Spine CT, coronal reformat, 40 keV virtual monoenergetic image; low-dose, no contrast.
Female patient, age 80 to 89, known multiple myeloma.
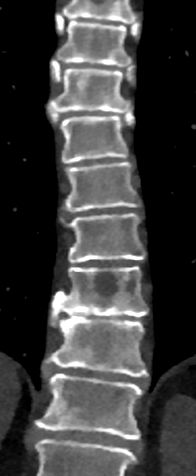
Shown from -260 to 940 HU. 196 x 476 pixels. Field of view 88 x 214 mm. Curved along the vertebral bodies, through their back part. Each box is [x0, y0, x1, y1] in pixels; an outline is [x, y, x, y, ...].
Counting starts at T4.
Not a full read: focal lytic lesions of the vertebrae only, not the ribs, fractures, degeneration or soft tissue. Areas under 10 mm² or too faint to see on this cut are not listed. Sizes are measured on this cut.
Levels shown: T4 to L1.
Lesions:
| Label | Size on this cut | Position |
|---|---|---|
| focal osteolytic lesion | partly shown | [91, 0, 104, 4] |
| focal osteolytic lesion | 12 x 10 mm | in 2 parts (size of the first), outline [103, 272, 113, 274, 117, 282, 118, 290, 110, 296, 104, 296, 95, 289, 95, 277, 98, 273] and [124, 280, 136, 294] |